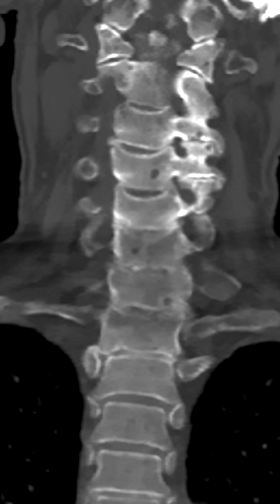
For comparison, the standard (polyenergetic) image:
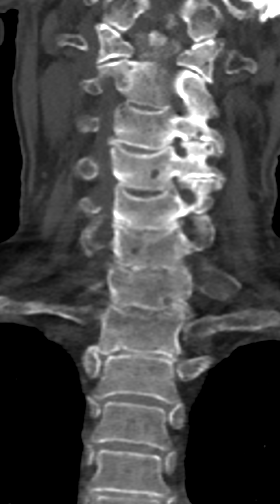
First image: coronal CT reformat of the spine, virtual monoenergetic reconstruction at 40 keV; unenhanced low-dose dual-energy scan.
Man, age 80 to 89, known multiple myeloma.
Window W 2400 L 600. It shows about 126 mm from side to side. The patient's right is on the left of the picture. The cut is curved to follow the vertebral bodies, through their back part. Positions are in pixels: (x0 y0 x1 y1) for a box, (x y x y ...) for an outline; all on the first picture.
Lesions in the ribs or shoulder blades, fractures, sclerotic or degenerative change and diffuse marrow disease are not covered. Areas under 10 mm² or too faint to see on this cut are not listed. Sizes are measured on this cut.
Vertebrae in view: C1 to T5.
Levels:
C1: (57 23 256 82); C2: (81 35 217 118); C3: (78 101 223 150); C4: (75 139 223 189); C5: (77 180 221 229); C6: (79 216 215 270); C7: (91 263 238 309); T1: (98 305 184 357); T2: (96 355 178 402); T3: (92 402 169 449); T4: (90 449 169 495); T5: (92 495 160 503)
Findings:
No focal lytic lesion is marked on this image.